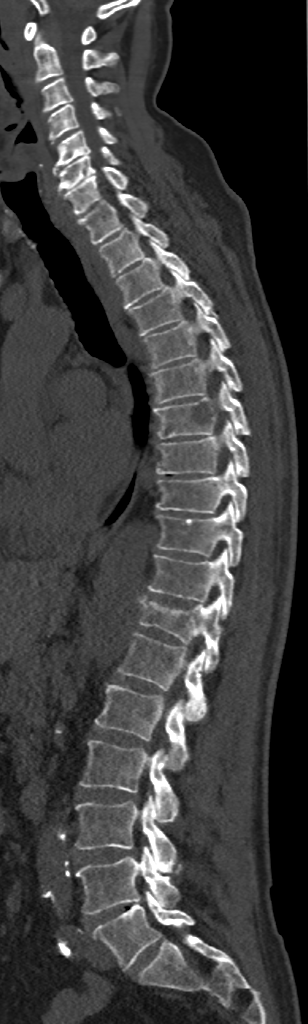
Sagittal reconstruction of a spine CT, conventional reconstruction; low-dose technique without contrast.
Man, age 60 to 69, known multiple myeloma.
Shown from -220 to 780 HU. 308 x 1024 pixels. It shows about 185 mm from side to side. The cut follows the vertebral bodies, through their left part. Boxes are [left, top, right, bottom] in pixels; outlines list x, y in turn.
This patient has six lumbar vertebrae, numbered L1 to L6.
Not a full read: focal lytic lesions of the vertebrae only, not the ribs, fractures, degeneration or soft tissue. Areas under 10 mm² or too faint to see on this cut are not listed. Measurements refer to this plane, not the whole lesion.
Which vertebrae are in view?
Vertebrae in view: C1 to L6.
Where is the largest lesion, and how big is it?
15 x 13 mm osteolytic lesion, outline [200, 402, 207, 403, 208, 409, 212, 415, 210, 417, 210, 420, 202, 425, 198, 424, 191, 418, 192, 406, 198, 405].
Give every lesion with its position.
7 x 4 mm osteolytic lesion, at [175, 378, 183, 386].
9 x 4 mm osteolytic lesion, at [162, 425, 173, 436].
15 x 13 mm osteolytic lesion, outline [200, 402, 207, 403, 208, 409, 212, 415, 210, 417, 210, 420, 202, 425, 198, 424, 191, 418, 192, 406, 198, 405].